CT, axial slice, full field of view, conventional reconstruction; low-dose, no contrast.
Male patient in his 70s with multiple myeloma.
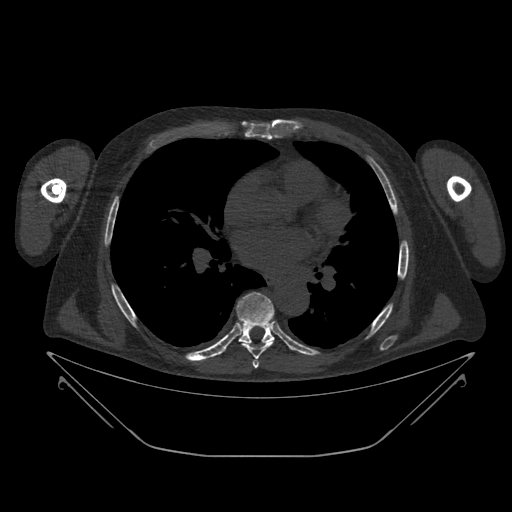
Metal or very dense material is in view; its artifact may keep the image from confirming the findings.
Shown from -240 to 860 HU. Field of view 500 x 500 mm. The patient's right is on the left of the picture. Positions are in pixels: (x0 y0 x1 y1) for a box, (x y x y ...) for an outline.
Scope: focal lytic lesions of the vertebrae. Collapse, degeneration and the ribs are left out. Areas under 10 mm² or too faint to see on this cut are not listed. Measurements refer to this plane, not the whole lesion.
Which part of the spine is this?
Region: thoracic spine.
The slice cuts parts of T6, T7 and T8.
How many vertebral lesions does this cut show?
No lytic lesion is recorded on this cut.